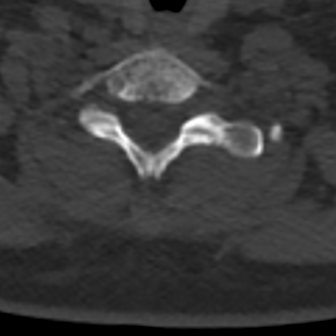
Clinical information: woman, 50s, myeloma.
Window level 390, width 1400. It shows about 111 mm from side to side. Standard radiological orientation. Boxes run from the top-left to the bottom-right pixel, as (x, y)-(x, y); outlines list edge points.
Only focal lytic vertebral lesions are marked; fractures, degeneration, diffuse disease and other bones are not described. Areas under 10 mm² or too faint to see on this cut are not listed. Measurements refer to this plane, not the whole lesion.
Transverse CT image centered on the spine, conventional image; low-dose technique without contrast.
The slice lies in the cervical and thoracic spine.
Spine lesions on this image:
Focal lytic lesion, 12 x 5 mm, at (113, 59)-(140, 88).